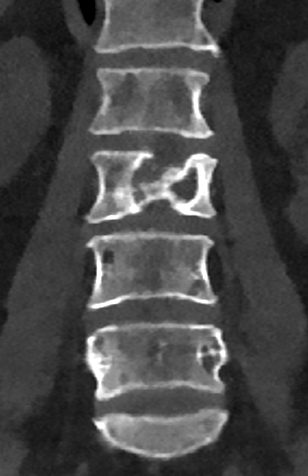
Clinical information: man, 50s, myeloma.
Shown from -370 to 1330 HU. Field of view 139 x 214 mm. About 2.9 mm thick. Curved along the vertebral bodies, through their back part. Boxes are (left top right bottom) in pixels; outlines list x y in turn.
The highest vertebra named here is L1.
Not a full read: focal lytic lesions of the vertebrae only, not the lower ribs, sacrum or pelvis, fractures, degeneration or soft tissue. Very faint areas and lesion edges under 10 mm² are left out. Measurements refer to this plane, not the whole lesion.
Spine CT, coronal reformat, monoenergetic 40 keV image; non-contrast, dual-layer spectral CT.
Levels shown: L1 to L5.
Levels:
L1: (95 0 219 53)
L2: (90 69 211 137)
L3: (86 151 215 222)
L4: (88 233 217 308)
L5: (86 324 227 398)
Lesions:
- Partly shown focal lytic lesion, at (177 0 196 13).
- 17 mm focal lytic lesion, at (112 73 137 104).
- 5 mm focal lytic lesion, at (110 166 118 174).
- 20 mm focal lytic lesion, in 3 parts (size of the first), outline (149 159 154 159 165 165 165 170 157 179 150 182 143 181 139 184 138 187 143 192 144 196 137 200 134 192 137 191 138 188 132 185 131 180 134 171), (171 169 196 199) and (149 200 169 207).
- 7 mm focal lytic lesion, at (102 249 113 262).
- 16 mm focal lytic lesion, outline (156 254 160 254 163 258 163 260 153 268 158 271 162 283 157 289 151 289 146 284 140 283 139 281 150 273 146 270 147 264 149 258).
- 8 mm focal lytic lesion, at (190 280 204 293).
- 7 mm focal lytic lesion, at (148 342 157 355).
- 8 mm focal lytic lesion, at (203 356 213 372).